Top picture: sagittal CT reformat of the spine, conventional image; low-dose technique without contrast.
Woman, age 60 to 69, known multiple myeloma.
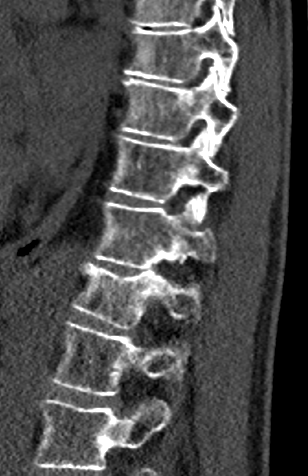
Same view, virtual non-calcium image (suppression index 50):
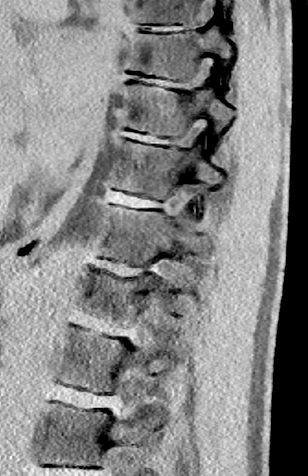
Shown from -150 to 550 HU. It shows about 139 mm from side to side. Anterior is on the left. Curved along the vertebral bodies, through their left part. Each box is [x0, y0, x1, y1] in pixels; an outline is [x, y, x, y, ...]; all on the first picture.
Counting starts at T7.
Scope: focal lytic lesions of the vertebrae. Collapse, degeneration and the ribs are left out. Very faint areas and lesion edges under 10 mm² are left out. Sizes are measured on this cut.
The image shows T7 to L2.
Lesions:
| Label | Size on this cut | Position |
|---|---|---|
| lytic lesion | 0.7 x 0.4 cm | [132, 145, 140, 160] |
| lytic lesion | 1.6 x 0.7 cm | [69, 344, 84, 377] |